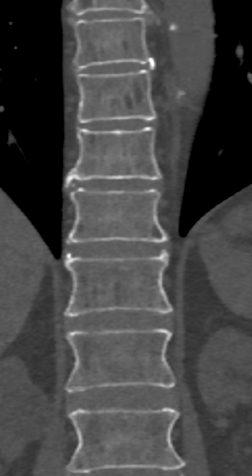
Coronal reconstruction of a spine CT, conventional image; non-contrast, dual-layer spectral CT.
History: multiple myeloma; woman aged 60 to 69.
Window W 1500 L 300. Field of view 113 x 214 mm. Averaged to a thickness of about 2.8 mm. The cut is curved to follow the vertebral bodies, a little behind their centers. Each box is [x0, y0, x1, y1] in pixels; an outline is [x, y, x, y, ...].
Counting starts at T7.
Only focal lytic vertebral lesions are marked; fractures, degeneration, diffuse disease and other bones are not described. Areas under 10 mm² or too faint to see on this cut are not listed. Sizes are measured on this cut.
Levels shown: T7 to L2.
Spine lesions on this image:
| Finding | Size | Location |
|---|---|---|
| focal osteolytic lesion | partly shown | [79, 0, 90, 7] |
| focal osteolytic lesion | 0.8 x 0.4 cm | [87, 43, 97, 59] |
| focal osteolytic lesion | 1.2 x 0.7 cm | [125, 83, 142, 109] |
| focal osteolytic lesion | 0.5 x 0.3 cm | [152, 228, 160, 237] |
| focal osteolytic lesion | 0.7 x 0.4 cm | [79, 272, 88, 287] |